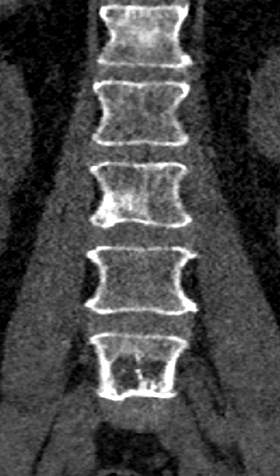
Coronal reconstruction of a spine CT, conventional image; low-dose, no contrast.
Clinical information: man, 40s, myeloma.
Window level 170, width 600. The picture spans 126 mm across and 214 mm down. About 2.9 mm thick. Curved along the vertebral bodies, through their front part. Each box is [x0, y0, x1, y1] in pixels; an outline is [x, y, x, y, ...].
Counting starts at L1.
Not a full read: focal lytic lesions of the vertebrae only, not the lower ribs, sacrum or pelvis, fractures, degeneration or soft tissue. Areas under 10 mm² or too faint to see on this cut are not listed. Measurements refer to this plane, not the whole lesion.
The image shows L1 to L5.
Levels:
L1: [98, 5, 191, 67]; L2: [93, 81, 189, 145]; L3: [90, 162, 191, 227]; L4: [86, 247, 196, 314]; L5: [90, 333, 187, 400]
Findings:
Lytic lesion, 2.4 x 1.5 cm, at [112, 356, 165, 389]; mean about 20 HU.
Total: one lytic lesion.